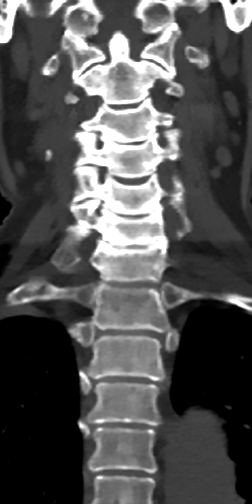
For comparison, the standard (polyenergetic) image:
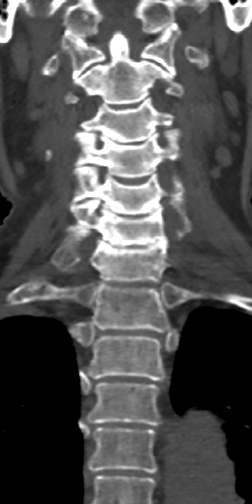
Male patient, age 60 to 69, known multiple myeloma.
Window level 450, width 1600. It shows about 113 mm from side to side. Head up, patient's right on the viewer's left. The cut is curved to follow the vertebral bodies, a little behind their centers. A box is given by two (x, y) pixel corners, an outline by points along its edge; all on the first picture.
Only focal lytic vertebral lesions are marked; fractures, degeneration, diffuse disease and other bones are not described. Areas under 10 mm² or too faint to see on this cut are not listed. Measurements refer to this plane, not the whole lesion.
First image: coronal reconstruction of a spine CT, 40 keV virtual monoenergetic image; low-dose, no contrast.
The image shows C1 to T5.
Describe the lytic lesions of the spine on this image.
No lytic lesion was outlined on this cut.